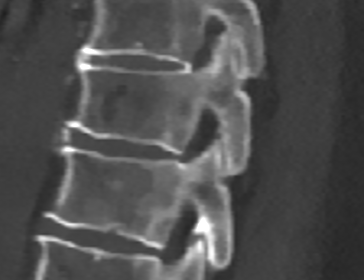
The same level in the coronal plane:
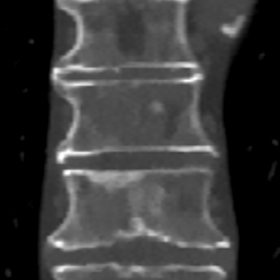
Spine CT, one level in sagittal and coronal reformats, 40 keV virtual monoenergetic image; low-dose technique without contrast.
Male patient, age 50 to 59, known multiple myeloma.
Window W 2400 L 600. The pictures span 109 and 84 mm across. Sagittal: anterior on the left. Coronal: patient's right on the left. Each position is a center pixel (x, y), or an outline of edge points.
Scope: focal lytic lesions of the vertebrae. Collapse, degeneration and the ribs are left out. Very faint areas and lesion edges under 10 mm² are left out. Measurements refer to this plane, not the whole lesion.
Region: thoracic spine.
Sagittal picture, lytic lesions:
- Focal osteolytic lesion, 1.3 x 0.5 cm, outline (119, 85) (124, 85) (126, 91) (114, 100) (115, 112) (112, 121) (105, 122) (101, 113) (104, 98).
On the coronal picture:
Focal osteolytic lesion, partly visible, seen as 2 separate areas, outline (126, 0) (136, 9) (143, 11) (141, 20) (144, 24) (144, 48) (139, 54) (125, 54) (119, 50) (109, 23) (112, 20) (112, 8) (116, 7) (123, 11) and center (95, 23).
Focal osteolytic lesion, 1.0 x 0.4 cm, outline (172, 106) (179, 110) (179, 114) (174, 118) (176, 130) (167, 138) (164, 134) (164, 124) (168, 110).
Focal osteolytic lesion, 0.4 x 0.4 cm, at center (185, 204).
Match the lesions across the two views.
The lesion at center (113, 103) (sagittal) is the one at center (171, 122) (coronal): 8 mm front to back, 5 mm side to side, 11 mm tall.